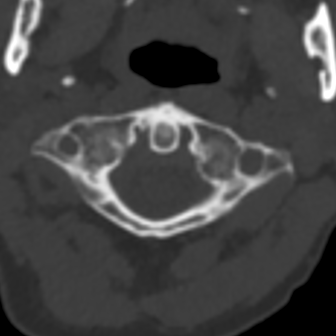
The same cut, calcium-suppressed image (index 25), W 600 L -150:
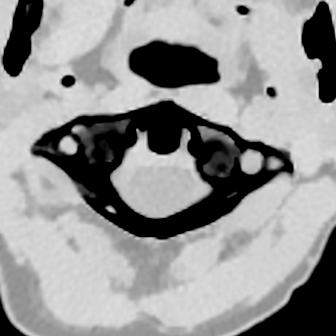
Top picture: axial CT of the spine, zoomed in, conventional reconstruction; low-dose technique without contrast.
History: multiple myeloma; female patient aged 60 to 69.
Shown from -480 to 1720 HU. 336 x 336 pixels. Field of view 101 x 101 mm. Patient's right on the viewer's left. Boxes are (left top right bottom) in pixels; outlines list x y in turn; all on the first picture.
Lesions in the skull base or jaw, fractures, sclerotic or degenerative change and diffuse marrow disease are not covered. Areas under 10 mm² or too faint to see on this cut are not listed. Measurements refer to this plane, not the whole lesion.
Levels in the slice: C1 and C2.
The vertebra's cross-section is at (31 102 292 235).
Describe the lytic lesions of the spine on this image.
No focal lytic lesion is marked on this image.